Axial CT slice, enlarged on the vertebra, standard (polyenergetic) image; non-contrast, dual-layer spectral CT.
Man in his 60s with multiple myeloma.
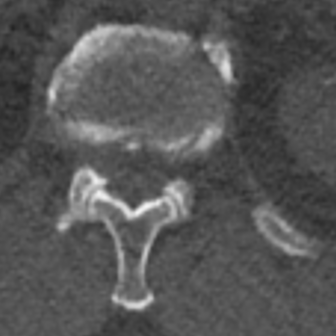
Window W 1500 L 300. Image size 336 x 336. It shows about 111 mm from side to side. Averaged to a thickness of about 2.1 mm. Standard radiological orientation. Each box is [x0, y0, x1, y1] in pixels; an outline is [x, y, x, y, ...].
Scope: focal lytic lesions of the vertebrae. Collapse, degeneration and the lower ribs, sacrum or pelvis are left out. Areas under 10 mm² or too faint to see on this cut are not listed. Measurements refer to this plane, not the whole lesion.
Region: thoracic and lumbar spine.
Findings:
No lytic lesion was outlined on this cut.